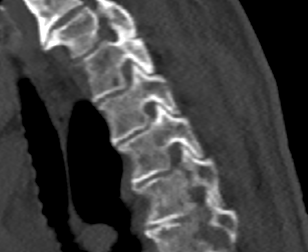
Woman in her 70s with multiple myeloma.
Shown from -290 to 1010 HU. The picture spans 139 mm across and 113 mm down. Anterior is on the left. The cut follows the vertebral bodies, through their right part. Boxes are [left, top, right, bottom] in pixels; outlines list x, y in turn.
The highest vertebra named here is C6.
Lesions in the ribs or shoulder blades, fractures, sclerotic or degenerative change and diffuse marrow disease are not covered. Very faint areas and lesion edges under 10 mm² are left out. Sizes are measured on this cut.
Sagittal reconstruction of a spine CT, conventional image; unenhanced low-dose dual-energy scan.
Vertebrae in view: C6 to T5.
Levels:
C6: [23, 0, 80, 45]; C7: [44, 0, 137, 57]; T1: [83, 26, 154, 100]; T2: [99, 65, 179, 144]; T3: [118, 105, 202, 184]; T4: [134, 148, 221, 224]; T5: [147, 197, 237, 251]
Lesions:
| Finding | Size | Location |
|---|---|---|
| lytic lesion | 5 x 4 mm | [95, 59, 104, 67] |
| lytic lesion | 6 x 4 mm | [140, 156, 150, 167] |